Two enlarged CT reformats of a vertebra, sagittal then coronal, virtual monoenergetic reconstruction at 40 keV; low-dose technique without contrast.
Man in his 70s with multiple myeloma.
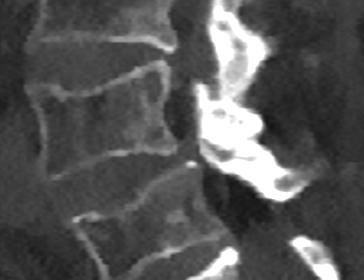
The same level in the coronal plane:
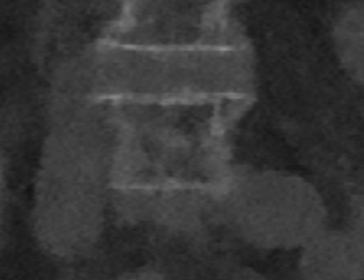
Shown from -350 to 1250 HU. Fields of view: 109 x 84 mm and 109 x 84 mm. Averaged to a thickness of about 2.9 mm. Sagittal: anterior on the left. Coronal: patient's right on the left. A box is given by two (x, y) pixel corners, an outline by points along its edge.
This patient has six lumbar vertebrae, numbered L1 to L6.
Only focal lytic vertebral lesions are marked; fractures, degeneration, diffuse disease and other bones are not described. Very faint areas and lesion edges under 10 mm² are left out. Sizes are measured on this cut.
Region: lumbar spine.
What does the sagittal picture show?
Focal osteolytic lesion, partly visible, outline (47, 0) (101, 2) (97, 10) (91, 7) (81, 10) (73, 4) (61, 13) (65, 17) (64, 23) (58, 22) (48, 27) (47, 23) (54, 16) (47, 10).
Focal osteolytic lesion, 9 mm, at (42, 97)-(67, 119).
Focal osteolytic lesion, 11 mm, at (83, 94)-(104, 129).
Focal osteolytic lesion, 5 mm, at (148, 128)-(162, 141).
Focal osteolytic lesion, 17 mm, outline (110, 222) (117, 227) (121, 235) (120, 251) (116, 252) (113, 258) (119, 259) (124, 254) (139, 255) (130, 268) (117, 277) (109, 275) (109, 267) (104, 263) (96, 242) (106, 242) (109, 239).
Focal osteolytic lesion, 9 mm, at (180, 193)-(197, 221).
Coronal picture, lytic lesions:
Focal osteolytic lesion, partly visible, at (138, 0)-(210, 44).
Focal osteolytic lesion, 7 mm, at (143, 137)-(161, 159).
Focal osteolytic lesion, 14 mm, at (173, 105)-(212, 134).
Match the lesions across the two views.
Sagittal (42, 97)-(67, 119) matches coronal (173, 105)-(212, 134); AP 8 mm, transverse 12 mm, craniocaudal 9 mm.